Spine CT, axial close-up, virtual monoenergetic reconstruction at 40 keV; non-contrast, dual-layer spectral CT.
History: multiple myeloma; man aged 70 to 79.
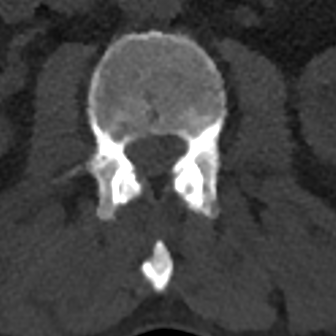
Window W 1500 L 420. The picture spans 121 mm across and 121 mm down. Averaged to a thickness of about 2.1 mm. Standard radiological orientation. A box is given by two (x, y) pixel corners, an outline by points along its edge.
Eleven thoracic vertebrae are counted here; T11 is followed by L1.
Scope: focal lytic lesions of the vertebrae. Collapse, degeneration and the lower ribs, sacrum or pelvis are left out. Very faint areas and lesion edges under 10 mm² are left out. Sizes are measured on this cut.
The slice lies in the lumbar spine.
Vertebra: (86, 32)-(226, 215).
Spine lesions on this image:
No lytic lesion was outlined on this cut.